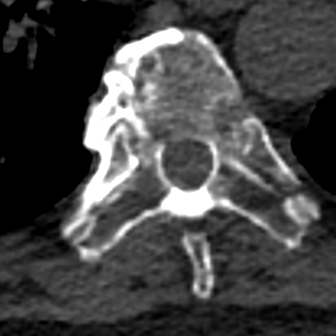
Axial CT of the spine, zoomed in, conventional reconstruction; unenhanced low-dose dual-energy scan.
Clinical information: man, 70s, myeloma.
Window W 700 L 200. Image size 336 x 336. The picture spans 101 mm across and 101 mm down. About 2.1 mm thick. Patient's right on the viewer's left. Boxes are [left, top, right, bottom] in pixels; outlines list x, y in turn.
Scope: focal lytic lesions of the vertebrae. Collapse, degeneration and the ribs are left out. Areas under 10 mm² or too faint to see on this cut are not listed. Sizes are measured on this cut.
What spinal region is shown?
Thoracic spine.
Vertebra: [73, 28, 307, 258].
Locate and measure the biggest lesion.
10 x 7 mm osteolytic lesion, at [213, 103, 237, 134].
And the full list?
- 5 x 3 mm osteolytic lesion, at [135, 77, 144, 94].
- 8 x 5 mm osteolytic lesion, at [151, 119, 170, 141].
- 10 x 7 mm osteolytic lesion, at [213, 103, 237, 134].